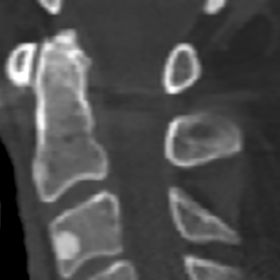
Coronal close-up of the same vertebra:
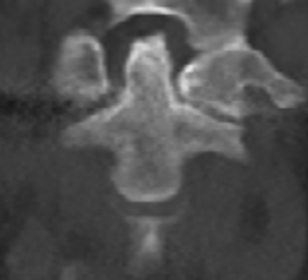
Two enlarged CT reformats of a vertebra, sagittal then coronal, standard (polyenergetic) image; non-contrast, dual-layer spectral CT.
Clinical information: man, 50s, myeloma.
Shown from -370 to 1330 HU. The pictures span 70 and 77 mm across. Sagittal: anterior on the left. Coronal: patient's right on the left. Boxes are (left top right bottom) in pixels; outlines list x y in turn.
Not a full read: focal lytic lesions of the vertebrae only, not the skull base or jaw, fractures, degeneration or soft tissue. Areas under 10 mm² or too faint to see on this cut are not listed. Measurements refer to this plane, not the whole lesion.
Region: cervical spine.
Centered on C2. Also in view: C1, C3 and C4.
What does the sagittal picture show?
No lytic lesion is recorded on this cut.
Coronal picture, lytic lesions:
No focal lytic lesion is marked on this image.